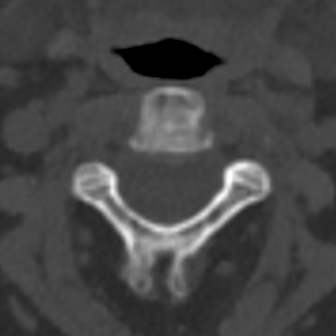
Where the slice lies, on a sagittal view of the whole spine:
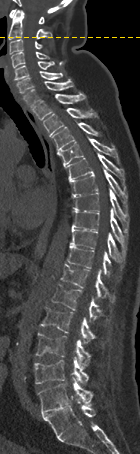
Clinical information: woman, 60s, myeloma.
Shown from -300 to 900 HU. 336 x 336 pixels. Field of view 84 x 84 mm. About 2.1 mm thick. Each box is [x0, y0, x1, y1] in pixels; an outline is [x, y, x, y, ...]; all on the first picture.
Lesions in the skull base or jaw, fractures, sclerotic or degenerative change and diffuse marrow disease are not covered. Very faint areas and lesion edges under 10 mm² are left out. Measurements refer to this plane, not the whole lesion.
Top picture: axial CT of the spine, zoomed in, monoenergetic 80 keV image; unenhanced low-dose dual-energy scan.
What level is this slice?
Levels in the slice: C2 and C3.
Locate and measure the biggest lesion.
No focal lytic lesion is marked on this image.